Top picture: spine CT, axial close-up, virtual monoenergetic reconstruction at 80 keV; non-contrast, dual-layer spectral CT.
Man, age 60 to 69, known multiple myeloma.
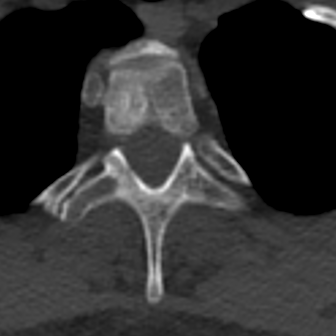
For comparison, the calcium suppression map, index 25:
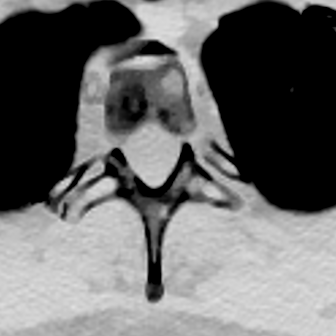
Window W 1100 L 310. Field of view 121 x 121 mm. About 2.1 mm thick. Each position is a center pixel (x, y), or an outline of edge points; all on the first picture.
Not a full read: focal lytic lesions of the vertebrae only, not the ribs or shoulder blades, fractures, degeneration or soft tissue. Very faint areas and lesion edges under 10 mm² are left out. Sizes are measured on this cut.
Thoracic spine.
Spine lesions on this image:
Focal lytic lesion, 0.9 x 0.7 cm, at center (171, 80).
Total: one focal lytic lesion.